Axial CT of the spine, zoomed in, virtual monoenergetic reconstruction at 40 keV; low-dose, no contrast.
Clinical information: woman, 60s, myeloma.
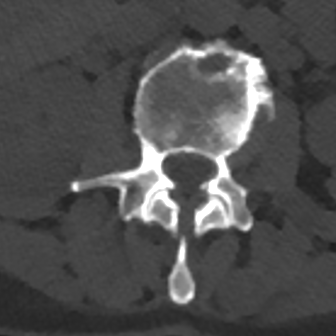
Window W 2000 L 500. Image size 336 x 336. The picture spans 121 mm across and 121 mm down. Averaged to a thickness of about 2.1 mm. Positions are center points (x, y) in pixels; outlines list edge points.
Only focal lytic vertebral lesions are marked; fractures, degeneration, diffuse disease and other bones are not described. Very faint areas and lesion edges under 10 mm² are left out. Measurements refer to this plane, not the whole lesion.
Lumbar spine.
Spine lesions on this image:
Focal lytic lesion, 1.2 x 0.7 cm, at center (213, 62).
Summary: one focal lytic lesion.